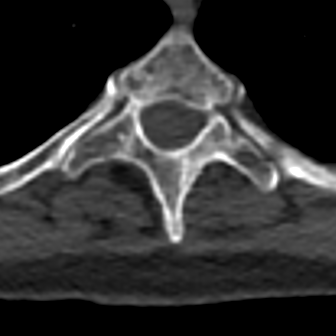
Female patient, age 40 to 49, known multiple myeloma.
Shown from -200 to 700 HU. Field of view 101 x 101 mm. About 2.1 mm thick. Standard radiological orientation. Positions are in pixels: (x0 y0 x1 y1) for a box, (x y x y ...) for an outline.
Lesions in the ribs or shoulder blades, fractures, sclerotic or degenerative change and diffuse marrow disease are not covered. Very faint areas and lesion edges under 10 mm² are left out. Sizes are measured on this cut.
Transverse CT image centered on the spine, conventional reconstruction; low-dose, no contrast.
The slice lies in the thoracic spine.
Levels in the slice: T3 and T4.
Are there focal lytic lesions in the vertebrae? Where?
5 x 4 mm osteolytic lesion, at (127 77 142 89). 8 x 4 mm osteolytic lesion, at (166 87 191 99). 4 x 3 mm osteolytic lesion, at (182 45 194 56).
Total: three osteolytic lesions. Largest: 8 x 4 mm.